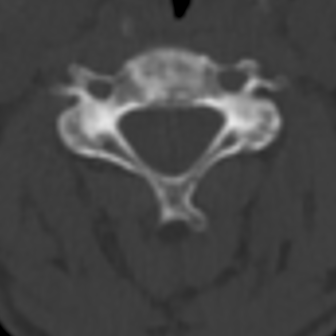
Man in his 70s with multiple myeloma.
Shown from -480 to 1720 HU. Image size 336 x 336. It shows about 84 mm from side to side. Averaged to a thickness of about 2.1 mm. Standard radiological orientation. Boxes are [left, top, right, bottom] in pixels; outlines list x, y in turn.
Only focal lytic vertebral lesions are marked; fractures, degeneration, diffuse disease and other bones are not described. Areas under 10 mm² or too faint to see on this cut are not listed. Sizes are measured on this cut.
Spine CT, axial close-up, conventional image; unenhanced low-dose dual-energy scan.
The slice lies in the cervical spine.
Vertebra: [53, 48, 286, 231].
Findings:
No lytic lesion is recorded on this cut.